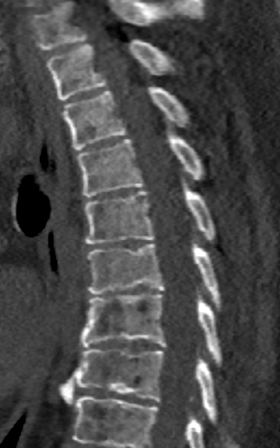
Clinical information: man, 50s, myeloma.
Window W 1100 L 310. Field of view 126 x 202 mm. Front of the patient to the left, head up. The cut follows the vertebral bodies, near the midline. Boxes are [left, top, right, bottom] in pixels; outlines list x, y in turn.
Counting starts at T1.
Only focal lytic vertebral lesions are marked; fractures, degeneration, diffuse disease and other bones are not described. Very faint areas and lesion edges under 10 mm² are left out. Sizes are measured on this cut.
Sagittal CT reformat of the spine, conventional image; low-dose technique without contrast.
The image shows T1 to T9.
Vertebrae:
T1: [31, 0, 204, 50]; T2: [47, 40, 171, 100]; T3: [62, 86, 189, 149]; T4: [77, 136, 202, 197]; T5: [86, 186, 215, 244]; T6: [88, 243, 221, 306]; T7: [81, 295, 221, 361]; T8: [64, 349, 217, 420]; T9: [62, 388, 204, 447]
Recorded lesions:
Focal lytic lesion, 9 x 4 mm, at [79, 126, 95, 140].
Focal lytic lesion, 5 x 4 mm, at [95, 229, 105, 237].
Focal lytic lesion, 17 x 8 mm, outline [114, 300, 121, 307, 121, 311, 119, 314, 114, 311, 109, 313, 107, 318, 108, 330, 105, 333, 99, 333, 97, 329, 101, 325, 101, 310, 106, 307, 108, 303, 113, 303]; mean about 40 HU.
Focal lytic lesion, 6 x 4 mm, at [101, 366, 110, 378].
Focal lytic lesion, 8 x 6 mm, at [88, 404, 104, 418].
Focal lytic lesion, 6 x 4 mm, at [95, 433, 106, 441].